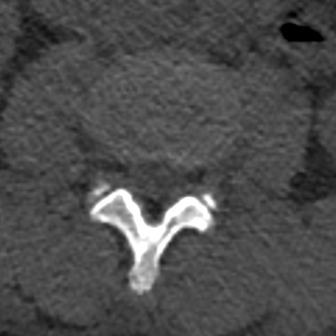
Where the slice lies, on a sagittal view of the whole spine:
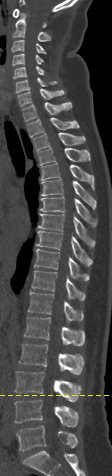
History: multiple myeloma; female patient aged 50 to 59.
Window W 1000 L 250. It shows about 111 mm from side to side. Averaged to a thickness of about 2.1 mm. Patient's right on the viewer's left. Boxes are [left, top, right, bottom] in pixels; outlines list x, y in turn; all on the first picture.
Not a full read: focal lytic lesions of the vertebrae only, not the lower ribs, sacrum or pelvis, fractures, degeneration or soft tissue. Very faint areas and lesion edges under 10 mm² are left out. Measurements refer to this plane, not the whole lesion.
First image: spine CT, axial close-up, standard (polyenergetic) image; low-dose, no contrast.
Level: L3.
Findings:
No focal lytic lesion is marked on this image.